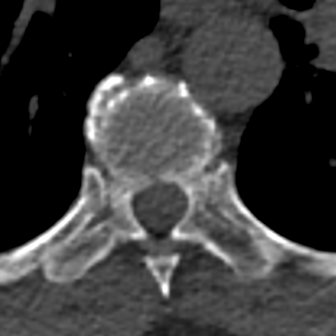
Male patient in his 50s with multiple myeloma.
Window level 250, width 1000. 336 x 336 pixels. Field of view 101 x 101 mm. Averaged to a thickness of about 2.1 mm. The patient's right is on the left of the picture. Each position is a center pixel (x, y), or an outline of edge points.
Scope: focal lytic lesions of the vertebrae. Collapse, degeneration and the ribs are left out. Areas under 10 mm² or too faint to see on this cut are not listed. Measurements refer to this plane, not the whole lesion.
Spine CT, axial close-up, standard (polyenergetic) image; unenhanced low-dose dual-energy scan.
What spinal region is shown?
Region: thoracic spine.
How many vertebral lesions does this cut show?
No lytic lesion was outlined on this cut.